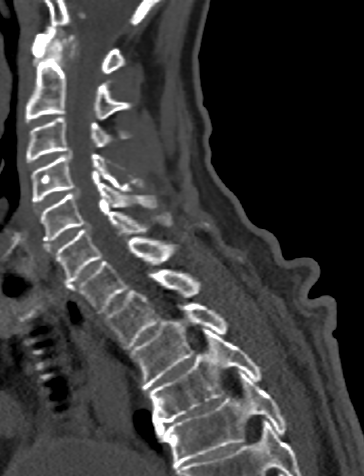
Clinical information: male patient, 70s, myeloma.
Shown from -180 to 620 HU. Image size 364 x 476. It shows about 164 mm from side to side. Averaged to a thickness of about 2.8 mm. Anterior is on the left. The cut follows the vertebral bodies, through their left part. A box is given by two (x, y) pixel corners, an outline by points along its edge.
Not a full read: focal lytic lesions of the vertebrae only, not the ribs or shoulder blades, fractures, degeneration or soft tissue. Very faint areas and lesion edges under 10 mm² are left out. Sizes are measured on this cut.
Sagittal reconstruction of a spine CT, conventional image; unenhanced low-dose dual-energy scan.
Levels shown: C1 to T5.
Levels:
C1: (31, 27)-(124, 72)
C2: (27, 40)-(128, 119)
C3: (27, 117)-(107, 161)
C4: (31, 154)-(140, 201)
C5: (41, 176)-(154, 246)
C6: (56, 211)-(170, 288)
C7: (79, 238)-(171, 312)
T1: (107, 270)-(200, 346)
T2: (132, 304)-(227, 388)
T3: (150, 334)-(260, 434)
T4: (163, 374)-(286, 467)
T5: (178, 422)-(300, 475)
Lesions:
- Focal lytic lesion, 8 mm, at (175, 393)-(189, 409).